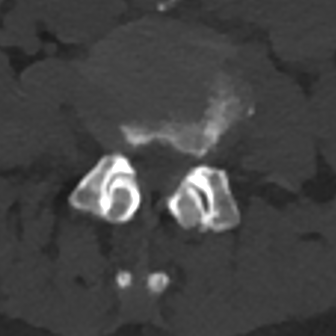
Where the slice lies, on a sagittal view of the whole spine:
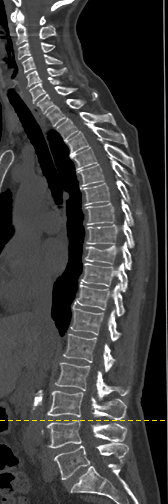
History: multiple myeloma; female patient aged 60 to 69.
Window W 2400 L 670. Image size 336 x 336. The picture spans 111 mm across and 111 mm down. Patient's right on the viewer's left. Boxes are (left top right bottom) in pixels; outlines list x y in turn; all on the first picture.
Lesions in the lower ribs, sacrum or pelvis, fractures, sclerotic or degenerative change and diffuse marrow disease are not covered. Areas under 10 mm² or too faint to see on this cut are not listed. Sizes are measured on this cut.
First image: transverse CT image centered on the spine, virtual monoenergetic reconstruction at 40 keV; non-contrast, dual-layer spectral CT.
Levels in the slice: L3 and L4.
Spine lesions on this image:
No focal lytic lesion is marked on this image.